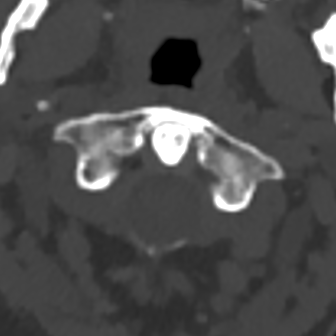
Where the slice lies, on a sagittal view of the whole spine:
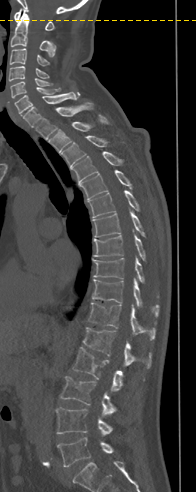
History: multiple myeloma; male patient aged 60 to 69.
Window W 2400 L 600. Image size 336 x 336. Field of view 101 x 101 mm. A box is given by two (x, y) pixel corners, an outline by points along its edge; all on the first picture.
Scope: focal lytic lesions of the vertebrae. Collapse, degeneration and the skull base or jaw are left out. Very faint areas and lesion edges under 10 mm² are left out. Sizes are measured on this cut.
First image: transverse CT image centered on the spine, 40 keV virtual monoenergetic image; low-dose technique without contrast.
The slice cuts parts of C1 and C2.
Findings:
No lytic lesion was outlined on this cut.